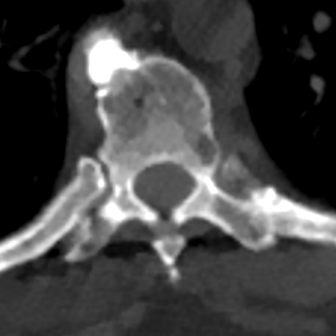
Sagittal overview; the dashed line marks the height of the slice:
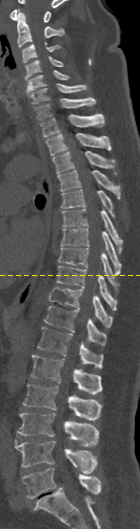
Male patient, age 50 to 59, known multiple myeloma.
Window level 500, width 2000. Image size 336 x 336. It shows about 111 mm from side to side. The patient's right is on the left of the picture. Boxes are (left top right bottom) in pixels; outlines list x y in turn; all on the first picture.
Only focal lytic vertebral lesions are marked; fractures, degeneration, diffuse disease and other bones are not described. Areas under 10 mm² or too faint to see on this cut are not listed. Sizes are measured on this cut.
Top picture: axial CT slice, enlarged on the vertebra, monoenergetic 40 keV image; low-dose, no contrast.
Levels in the slice: T8 and T9.
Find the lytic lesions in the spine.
| Label | Size on this cut | Position |
|---|---|---|
| focal lytic lesion | 10 by 6 mm | (196 135 215 163) |